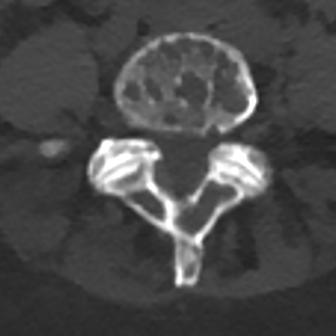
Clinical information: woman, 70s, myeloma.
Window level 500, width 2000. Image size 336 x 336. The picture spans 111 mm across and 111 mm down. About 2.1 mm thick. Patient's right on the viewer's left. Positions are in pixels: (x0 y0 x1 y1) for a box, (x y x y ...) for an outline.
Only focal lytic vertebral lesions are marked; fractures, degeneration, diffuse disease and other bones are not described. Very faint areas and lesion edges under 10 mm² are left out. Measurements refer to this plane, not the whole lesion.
Transverse CT image centered on the spine, monoenergetic 40 keV image; low-dose technique without contrast.
The slice lies in the lumbar spine.
Levels in the slice: L4 and L5.
The vertebra's cross-section is at (90 33 256 286).
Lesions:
[{"label": "focal lytic lesion", "size": "3.5 x 1.6 cm", "location": "seen as 5 separate areas, of which the first was measured, outline (179 39 189 39 197 44 206 42 215 55 222 52 227 59 236 63 234 87 246 98 246 106 242 111 228 112 221 103 214 106 211 104 214 96 214 70 217 64 206 58 198 47 191 47 188 52 182 53 180 60 168 58 160 51 163 43 171 45), outline (189 71 204 81 207 90 207 96 201 106 203 123 200 126 193 124 196 114 191 111 189 103 184 98 177 97 174 91 181 84 182 75), (143 77 163 100), (122 83 139 100) and (164 114 175 123)"},
{"label": "focal lytic lesion", "size": "1.0 x 0.5 cm", "location": "(134 193 160 212)"},
{"label": "focal lytic lesion", "size": "2.0 x 0.9 cm", "location": "outline (206 187 231 192 227 197 217 201 204 223 191 232 180 225 179 217 182 208 193 206 201 198)"}]